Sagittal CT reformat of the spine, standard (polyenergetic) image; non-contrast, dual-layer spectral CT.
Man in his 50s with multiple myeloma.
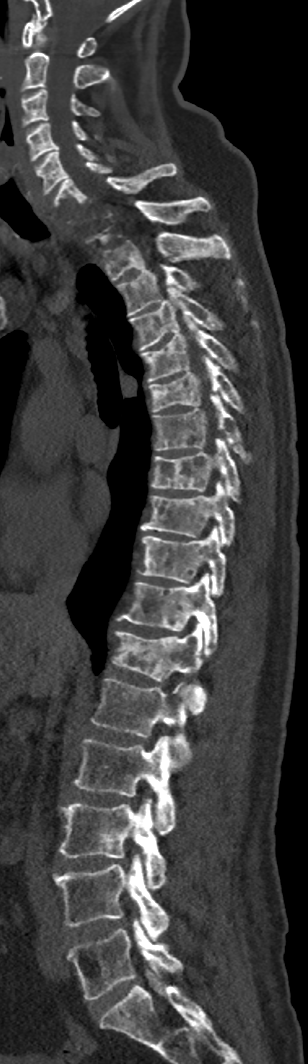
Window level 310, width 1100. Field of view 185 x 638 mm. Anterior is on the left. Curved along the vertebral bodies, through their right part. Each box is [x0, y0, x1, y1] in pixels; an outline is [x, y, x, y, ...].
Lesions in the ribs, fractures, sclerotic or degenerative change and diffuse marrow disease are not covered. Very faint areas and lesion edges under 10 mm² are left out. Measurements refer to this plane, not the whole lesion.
Levels shown: C1 to L5.
Recorded lesions:
| Finding | Size | Location |
|---|---|---|
| focal lytic lesion | 3.0 x 1.5 cm | outline [66, 192, 80, 205, 90, 205, 93, 202, 100, 203, 104, 206, 106, 215, 100, 221, 67, 217, 57, 210, 60, 205, 59, 201, 65, 197] |
| focal lytic lesion | 1.2 x 0.5 cm | in 2 parts (size of the first), [111, 260, 128, 272] and [106, 252, 116, 259] |
| focal lytic lesion | 0.7 x 0.3 cm | [126, 285, 132, 294] |
| focal lytic lesion | 0.8 x 0.5 cm | [153, 317, 161, 329] |
| focal lytic lesion | 1.4 x 1.0 cm | [155, 356, 173, 374] |
| focal lytic lesion | 0.6 x 0.5 cm | [188, 436, 196, 445] |
| focal lytic lesion | 1.0 x 0.8 cm | [160, 462, 172, 476] |
| focal lytic lesion | 0.9 x 0.6 cm | [181, 462, 191, 475] |
| focal lytic lesion | 0.7 x 0.6 cm | [194, 457, 203, 466] |
| focal lytic lesion | 0.8 x 0.4 cm | in 2 parts (size of the first), [158, 502, 165, 513] and [166, 510, 172, 518] |
| focal lytic lesion | 0.6 x 0.3 cm | [139, 563, 144, 571] |
| focal lytic lesion | 1.0 x 0.5 cm | in 2 parts (size of the first), [165, 559, 172, 574] and [157, 548, 162, 555] |
| focal lytic lesion | 2.1 x 1.2 cm | [141, 589, 161, 622] |
| focal lytic lesion | 1.2 x 0.7 cm | [127, 655, 146, 669] |
| focal lytic lesion | 1.5 x 1.0 cm | [170, 649, 193, 665] |
| focal lytic lesion | 0.9 x 0.8 cm | [166, 694, 181, 707] |
| focal lytic lesion | 0.9 x 0.5 cm | [88, 769, 97, 783] |
| focal lytic lesion | 1.2 x 0.8 cm | [111, 756, 129, 773] |
| focal lytic lesion | 1.9 x 1.2 cm | [79, 952, 100, 978] |